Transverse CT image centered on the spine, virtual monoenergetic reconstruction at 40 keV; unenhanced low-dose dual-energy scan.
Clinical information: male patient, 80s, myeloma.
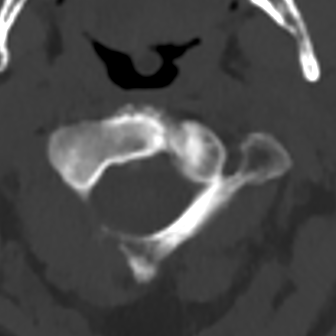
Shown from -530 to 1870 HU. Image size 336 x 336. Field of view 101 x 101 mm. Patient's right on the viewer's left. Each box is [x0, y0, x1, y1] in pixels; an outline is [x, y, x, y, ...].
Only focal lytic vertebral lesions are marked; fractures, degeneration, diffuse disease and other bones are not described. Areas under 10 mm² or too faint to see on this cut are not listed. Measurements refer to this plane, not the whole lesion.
The slice cuts parts of C1 and C2.
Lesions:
No lytic lesion is recorded on this cut.